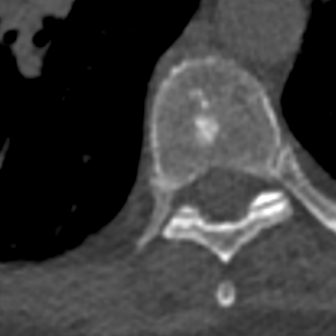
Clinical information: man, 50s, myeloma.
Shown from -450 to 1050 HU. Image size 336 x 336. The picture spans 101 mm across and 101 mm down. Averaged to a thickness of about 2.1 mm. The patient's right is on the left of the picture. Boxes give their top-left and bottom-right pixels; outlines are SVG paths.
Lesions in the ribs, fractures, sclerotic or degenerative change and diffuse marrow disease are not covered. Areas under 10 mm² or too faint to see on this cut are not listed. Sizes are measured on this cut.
Axial CT of the spine, zoomed in, conventional reconstruction; non-contrast, dual-layer spectral CT.
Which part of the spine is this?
Region: thoracic spine.
The slice cuts parts of T7, T8 and T9.
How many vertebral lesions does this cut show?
Two lytic lesions.
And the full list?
- 10 x 7 mm lytic lesion, at x1=192 y1=70 x2=224 y2=94.
- 6 x 4 mm lytic lesion, at x1=231 y1=85 x2=246 y2=104.